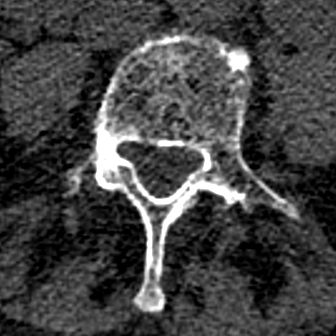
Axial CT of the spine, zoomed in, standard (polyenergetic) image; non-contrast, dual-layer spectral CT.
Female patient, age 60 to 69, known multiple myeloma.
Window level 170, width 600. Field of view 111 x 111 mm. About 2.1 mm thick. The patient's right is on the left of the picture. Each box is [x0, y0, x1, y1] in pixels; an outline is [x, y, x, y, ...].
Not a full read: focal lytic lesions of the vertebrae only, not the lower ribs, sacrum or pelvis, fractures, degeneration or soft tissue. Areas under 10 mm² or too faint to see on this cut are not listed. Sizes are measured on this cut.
Region: lumbar spine.
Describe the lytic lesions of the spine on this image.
- Osteolytic lesion, 7 by 3 mm, at [135, 91, 146, 110].